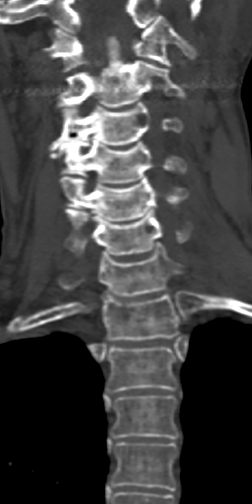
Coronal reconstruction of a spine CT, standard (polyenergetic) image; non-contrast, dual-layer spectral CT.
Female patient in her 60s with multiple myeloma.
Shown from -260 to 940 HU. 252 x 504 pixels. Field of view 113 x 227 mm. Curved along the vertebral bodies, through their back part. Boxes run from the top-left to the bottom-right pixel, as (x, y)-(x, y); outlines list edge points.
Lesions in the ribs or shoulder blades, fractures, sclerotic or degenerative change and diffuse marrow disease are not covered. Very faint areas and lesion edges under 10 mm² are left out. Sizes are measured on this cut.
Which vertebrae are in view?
The image shows C1 to T5.
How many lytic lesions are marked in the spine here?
Five osteolytic lesions.
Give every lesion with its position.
6 mm osteolytic lesion, at (137, 114)-(147, 126).
4 mm osteolytic lesion, at (146, 225)-(153, 232).
7 mm osteolytic lesion, at (159, 257)-(171, 269).
8 mm osteolytic lesion, at (116, 306)-(131, 321).
9 mm osteolytic lesion, at (153, 301)-(171, 316).